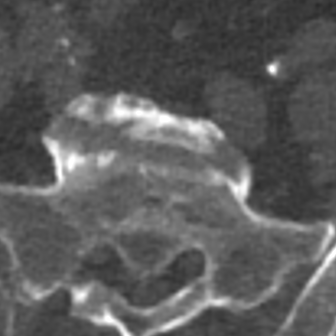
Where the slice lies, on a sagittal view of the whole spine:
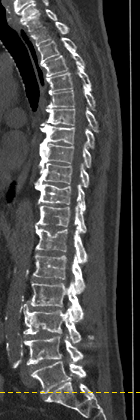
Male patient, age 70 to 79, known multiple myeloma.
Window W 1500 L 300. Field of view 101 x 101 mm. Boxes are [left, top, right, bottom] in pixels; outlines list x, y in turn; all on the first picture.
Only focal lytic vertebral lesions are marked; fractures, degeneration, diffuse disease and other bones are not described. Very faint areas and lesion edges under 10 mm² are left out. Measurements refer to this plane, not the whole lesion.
Top picture: transverse CT image centered on the spine, conventional image; low-dose technique without contrast.
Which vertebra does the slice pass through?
Level: L5.
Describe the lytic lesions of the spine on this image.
No lytic lesion was outlined on this cut.